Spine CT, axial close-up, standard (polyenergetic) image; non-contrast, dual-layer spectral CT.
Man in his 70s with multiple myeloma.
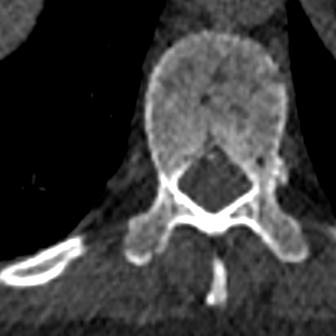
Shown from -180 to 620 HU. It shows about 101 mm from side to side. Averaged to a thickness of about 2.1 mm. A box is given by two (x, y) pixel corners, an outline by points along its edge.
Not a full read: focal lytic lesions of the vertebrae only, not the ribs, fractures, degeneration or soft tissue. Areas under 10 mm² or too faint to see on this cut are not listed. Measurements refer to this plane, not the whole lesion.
The slice lies in the thoracic spine.
Vertebra: (123, 31)-(307, 264).
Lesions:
5 x 5 mm osteolytic lesion, at (210, 67)-(226, 82).